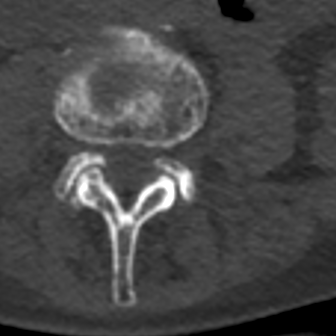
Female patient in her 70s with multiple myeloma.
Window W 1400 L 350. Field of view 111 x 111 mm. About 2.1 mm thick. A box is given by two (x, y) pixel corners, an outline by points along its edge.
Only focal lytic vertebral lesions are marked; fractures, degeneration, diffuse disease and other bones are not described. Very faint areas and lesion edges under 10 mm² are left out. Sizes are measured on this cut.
Axial CT slice, enlarged on the vertebra, standard (polyenergetic) image; unenhanced low-dose dual-energy scan.
Region: lumbar spine.
The slice cuts parts of L3 and L4.
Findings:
| Label | Size on this cut | Position |
|---|---|---|
| osteolytic lesion | 6 x 4 mm | (112, 126)-(131, 137) |